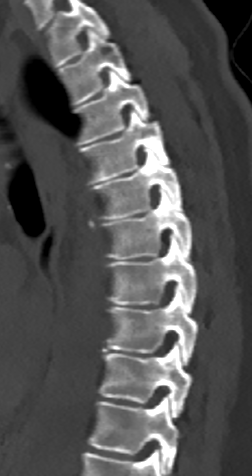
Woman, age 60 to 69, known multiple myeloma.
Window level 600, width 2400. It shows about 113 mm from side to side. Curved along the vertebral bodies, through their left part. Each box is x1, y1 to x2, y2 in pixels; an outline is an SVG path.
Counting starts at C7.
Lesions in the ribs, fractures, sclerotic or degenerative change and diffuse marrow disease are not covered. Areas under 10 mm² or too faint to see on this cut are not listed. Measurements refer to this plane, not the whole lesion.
Sagittal CT reformat of the spine, virtual monoenergetic reconstruction at 40 keV; low-dose technique without contrast.
Levels shown: C7 to T11.
Spine lesions on this image:
No focal lytic lesion is marked on this image.